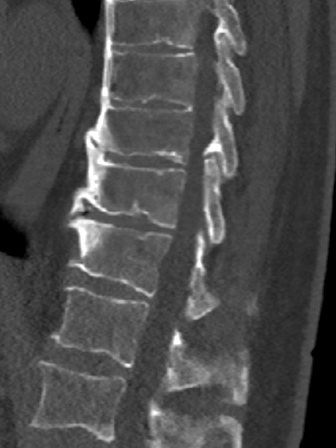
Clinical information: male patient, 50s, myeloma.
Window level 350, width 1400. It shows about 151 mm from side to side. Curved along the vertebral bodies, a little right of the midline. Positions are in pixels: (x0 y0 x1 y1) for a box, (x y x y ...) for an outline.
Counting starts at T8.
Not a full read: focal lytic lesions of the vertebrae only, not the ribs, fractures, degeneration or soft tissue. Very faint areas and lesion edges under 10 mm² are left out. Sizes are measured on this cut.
Sagittal CT reformat of the spine, conventional reconstruction; low-dose, no contrast.
The image shows T8 to L2.
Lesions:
Focal lytic lesion, 2.0 x 1.5 cm, at (113 2 148 42). Focal lytic lesion, 1.9 x 1.3 cm, at (111 55 139 96). Focal lytic lesion, 1.6 x 0.8 cm, outline (109 111 123 112 125 115 125 118 121 123 123 127 121 134 127 140 126 142 122 142 120 135 114 130 110 122).
In all, three focal lytic lesions on this image.